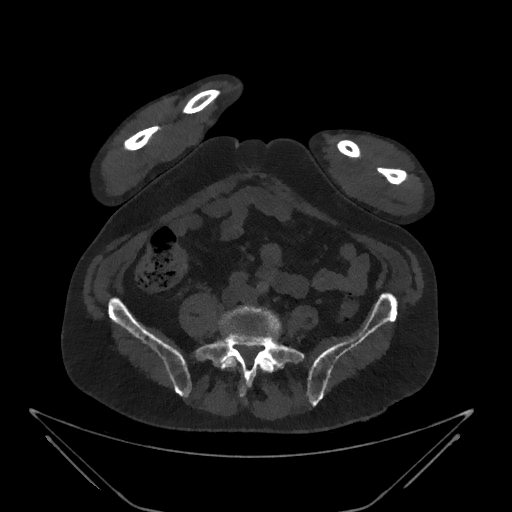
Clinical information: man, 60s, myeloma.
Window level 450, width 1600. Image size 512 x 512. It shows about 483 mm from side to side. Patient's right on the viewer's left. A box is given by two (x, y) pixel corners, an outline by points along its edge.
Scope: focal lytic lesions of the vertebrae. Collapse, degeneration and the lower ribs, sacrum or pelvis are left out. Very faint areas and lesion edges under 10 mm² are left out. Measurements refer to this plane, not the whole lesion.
Transverse CT image of the body, 40 keV virtual monoenergetic image; non-contrast, dual-layer spectral CT.
Lumbar spine.
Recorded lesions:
No lytic lesion was outlined on this cut.